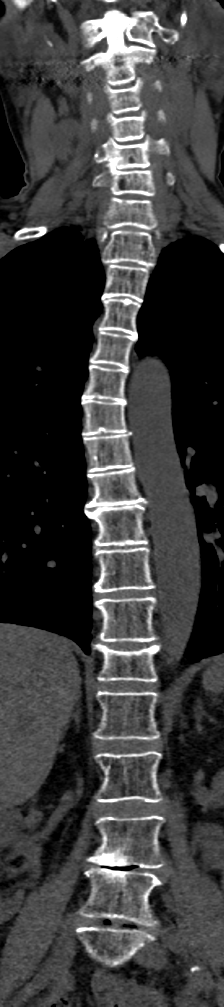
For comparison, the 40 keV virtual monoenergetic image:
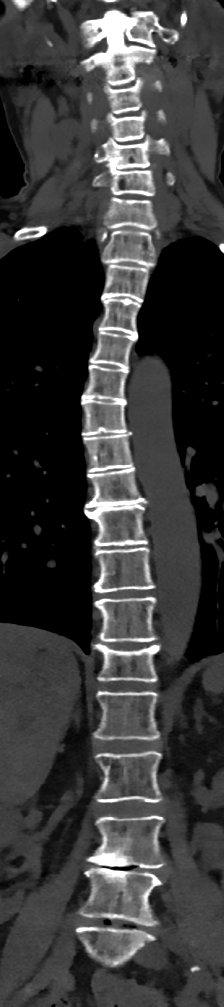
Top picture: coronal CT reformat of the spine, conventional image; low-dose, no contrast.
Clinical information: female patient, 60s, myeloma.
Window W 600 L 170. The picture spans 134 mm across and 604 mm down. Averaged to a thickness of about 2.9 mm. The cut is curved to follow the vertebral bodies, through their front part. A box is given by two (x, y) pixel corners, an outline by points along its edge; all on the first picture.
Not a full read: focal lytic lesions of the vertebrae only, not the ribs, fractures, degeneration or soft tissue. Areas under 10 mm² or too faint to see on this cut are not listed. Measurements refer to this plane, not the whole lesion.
Levels shown: C1 to L5.
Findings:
Focal osteolytic lesion, 7 by 5 mm, at (114, 56)-(122, 65). Focal osteolytic lesion, 7 by 4 mm, at (128, 155)-(137, 162). Focal osteolytic lesion, 9 by 6 mm, at (118, 176)-(128, 189). 15 by 5 mm focal osteolytic lesion, at (142, 237)-(151, 261); mean about 50 HU. Focal osteolytic lesion, 11 by 5 mm, at (119, 271)-(134, 279). 16 by 11 mm focal osteolytic lesion, at (96, 441)-(114, 464); mean about 60 HU. Focal osteolytic lesion, 19 by 10 mm, at (99, 481)-(129, 497); mean about 40 HU. 14 by 8 mm focal osteolytic lesion, in 2 parts (size of the first), (106, 521)-(121, 539) and (126, 514)-(135, 539); mean about 40 HU. 18 by 8 mm focal osteolytic lesion, at (109, 558)-(121, 587); mean about 10 HU. 10 by 3 mm focal osteolytic lesion, at (114, 604)-(119, 619). Focal osteolytic lesion, 9 by 3 mm, at (127, 619)-(131, 633). 12 by 5 mm focal osteolytic lesion, at (137, 604)-(145, 622). Focal osteolytic lesion, 9 by 6 mm, at (116, 663)-(125, 676). Focal osteolytic lesion, 8 by 4 mm, at (130, 659)-(136, 671). Focal osteolytic lesion, 10 by 6 mm, at (140, 712)-(149, 727); mean about 0 HU. Focal osteolytic lesion, 12 by 9 mm, at (109, 760)-(123, 779); mean about -10 HU. 6 by 3 mm focal osteolytic lesion, in 2 parts (size of the first), (120, 785)-(125, 795) and (129, 790)-(136, 795). 8 by 6 mm focal osteolytic lesion, at (89, 932)-(99, 944).
Summary: 18 focal osteolytic lesions.